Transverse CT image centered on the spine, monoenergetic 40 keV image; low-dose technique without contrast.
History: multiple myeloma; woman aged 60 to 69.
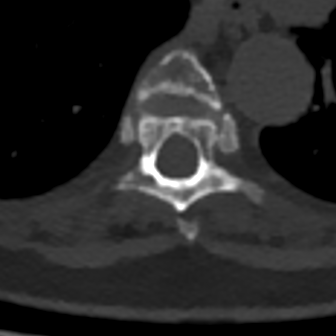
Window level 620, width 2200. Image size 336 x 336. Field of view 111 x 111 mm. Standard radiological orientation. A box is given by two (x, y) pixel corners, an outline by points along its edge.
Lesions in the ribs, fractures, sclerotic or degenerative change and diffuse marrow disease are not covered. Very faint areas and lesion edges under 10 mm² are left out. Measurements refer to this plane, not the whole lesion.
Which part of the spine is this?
Region: thoracic spine.
The slice cuts parts of T5 and T6.
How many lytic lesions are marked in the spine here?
One focal lytic lesion.
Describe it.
- 8 by 6 mm focal lytic lesion, at (165, 59)-(187, 78).